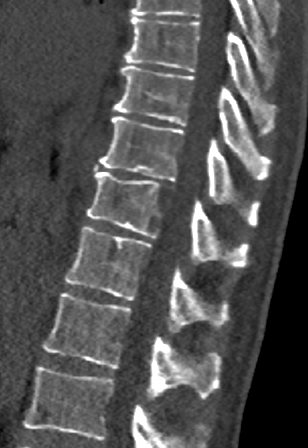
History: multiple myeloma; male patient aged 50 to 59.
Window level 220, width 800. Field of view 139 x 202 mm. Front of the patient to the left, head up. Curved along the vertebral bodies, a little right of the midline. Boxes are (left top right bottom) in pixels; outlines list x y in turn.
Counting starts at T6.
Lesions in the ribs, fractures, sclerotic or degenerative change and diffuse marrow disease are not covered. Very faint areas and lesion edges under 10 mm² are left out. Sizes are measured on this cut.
Sagittal reconstruction of a spine CT, conventional reconstruction; low-dose technique without contrast.
Vertebrae in view: T6 to L2.
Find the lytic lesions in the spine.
8 x 3 mm lytic lesion, at (157 30 164 47).
6 x 2 mm lytic lesion, at (131 132 137 145).
9 x 7 mm lytic lesion, at (109 193 127 207).
6 x 3 mm lytic lesion, at (149 217 156 228).
8 x 4 mm lytic lesion, at (108 243 117 259).